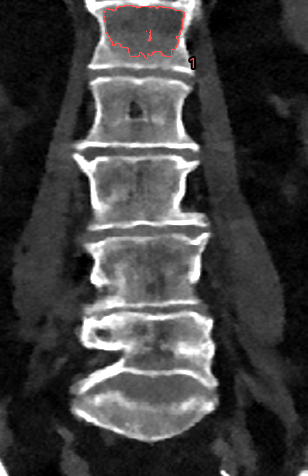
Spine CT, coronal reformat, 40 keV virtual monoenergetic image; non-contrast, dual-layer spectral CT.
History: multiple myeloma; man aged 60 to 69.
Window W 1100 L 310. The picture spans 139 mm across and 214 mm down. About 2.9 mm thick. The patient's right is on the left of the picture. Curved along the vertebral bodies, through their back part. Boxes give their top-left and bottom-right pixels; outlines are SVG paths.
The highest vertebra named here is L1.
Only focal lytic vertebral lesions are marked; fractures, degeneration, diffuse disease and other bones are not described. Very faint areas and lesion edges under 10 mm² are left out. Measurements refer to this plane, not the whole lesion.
The image shows L1 to L5.
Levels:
L1: x1=87 y1=0 x2=198 y2=72
L2: x1=76 y1=77 x2=196 y2=149
L3: x1=76 y1=155 x2=207 y2=229
L4: x1=87 y1=233 x2=207 y2=310
L5: x1=80 y1=312 x2=216 y2=390
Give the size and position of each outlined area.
1. Osteolytic lesion, 3.6 x 2.3 cm, outline M125 6L161 7L183 13L181 28L175 36L177 42L170 49V55L160 50L148 52L146 57L141 51L130 55L127 46L119 42L113 44L106 31L104 13L106 9L115 11Z.